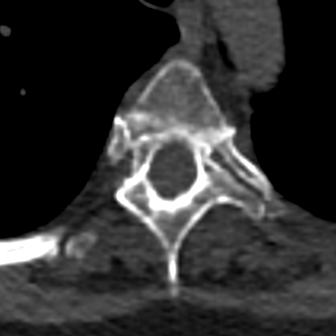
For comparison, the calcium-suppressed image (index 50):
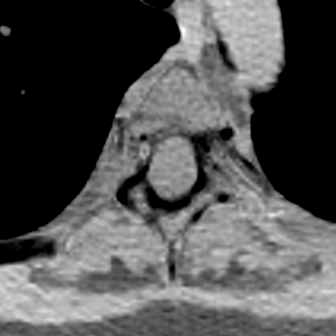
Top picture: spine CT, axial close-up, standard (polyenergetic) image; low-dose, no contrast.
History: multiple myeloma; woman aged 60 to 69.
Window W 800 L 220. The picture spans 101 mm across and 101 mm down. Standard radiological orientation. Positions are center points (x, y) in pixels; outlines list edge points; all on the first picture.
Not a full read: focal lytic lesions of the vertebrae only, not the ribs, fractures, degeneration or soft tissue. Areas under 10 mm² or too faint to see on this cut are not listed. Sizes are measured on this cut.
Region: thoracic spine.
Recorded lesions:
1.7 x 0.8 cm osteolytic lesion, outline (173, 70) (189, 70) (199, 83) (209, 106) (199, 119) (188, 118) (191, 106) (183, 91) (172, 83).
Summary: one osteolytic lesion.